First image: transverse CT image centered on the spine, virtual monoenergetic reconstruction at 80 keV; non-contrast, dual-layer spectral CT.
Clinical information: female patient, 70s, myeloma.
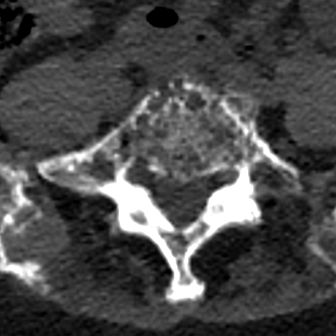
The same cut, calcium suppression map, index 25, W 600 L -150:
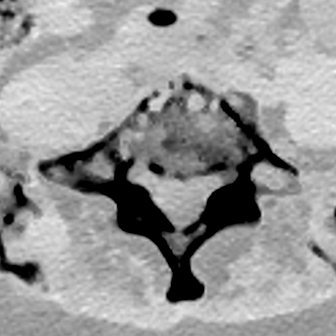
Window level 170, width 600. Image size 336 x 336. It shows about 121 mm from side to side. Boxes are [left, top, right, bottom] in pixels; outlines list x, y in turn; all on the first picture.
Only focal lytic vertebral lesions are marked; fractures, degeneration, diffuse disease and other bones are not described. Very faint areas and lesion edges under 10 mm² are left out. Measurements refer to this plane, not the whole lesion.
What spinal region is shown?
Region: lumbar spine.
Vertebra: [39, 81, 301, 300].
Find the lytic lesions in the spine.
10 by 4 mm focal lytic lesion, at [120, 133, 132, 159].
10 by 5 mm focal lytic lesion, in 2 parts (size of the first), outline [163, 85, 167, 86, 173, 95, 163, 103, 160, 109, 151, 110, 148, 107, 150, 101, 161, 92] and [185, 92, 206, 110].
6 by 4 mm focal lytic lesion, at [188, 154, 202, 169].
11 by 7 mm focal lytic lesion, at [253, 165, 281, 189].